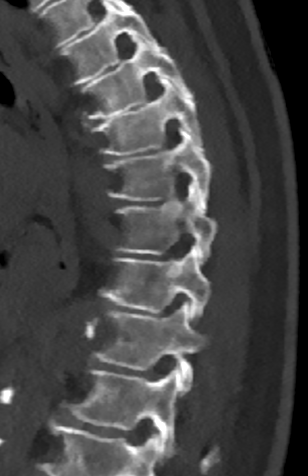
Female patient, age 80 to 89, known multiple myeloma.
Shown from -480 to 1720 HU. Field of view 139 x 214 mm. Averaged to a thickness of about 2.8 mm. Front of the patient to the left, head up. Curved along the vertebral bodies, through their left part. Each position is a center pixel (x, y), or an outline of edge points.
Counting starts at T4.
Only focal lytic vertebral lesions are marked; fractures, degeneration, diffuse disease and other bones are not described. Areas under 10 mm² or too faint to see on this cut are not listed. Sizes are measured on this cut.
Sagittal reconstruction of a spine CT, 40 keV virtual monoenergetic image; unenhanced low-dose dual-energy scan.
The image shows T4 to L1.
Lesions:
8 mm lytic lesion, at center (150, 281).
Total: one lytic lesion.